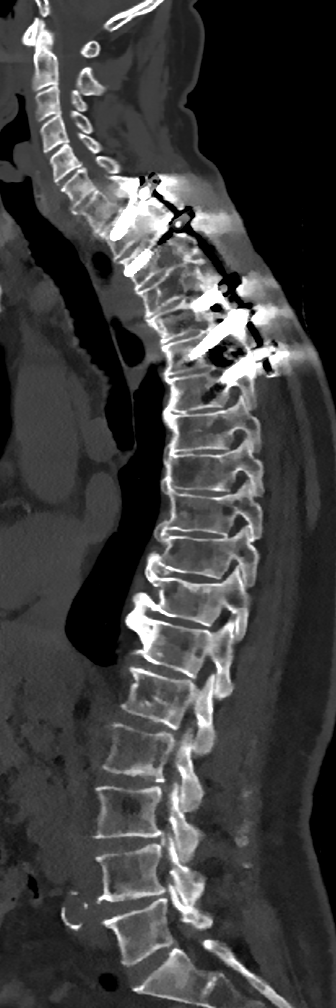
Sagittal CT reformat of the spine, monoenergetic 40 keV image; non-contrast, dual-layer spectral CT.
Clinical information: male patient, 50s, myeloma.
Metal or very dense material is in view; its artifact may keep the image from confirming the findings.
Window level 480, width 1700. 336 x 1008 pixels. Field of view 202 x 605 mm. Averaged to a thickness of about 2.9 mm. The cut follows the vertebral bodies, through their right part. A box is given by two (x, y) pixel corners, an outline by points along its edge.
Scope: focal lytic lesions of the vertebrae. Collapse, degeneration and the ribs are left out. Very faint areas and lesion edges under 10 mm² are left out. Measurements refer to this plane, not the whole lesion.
Levels shown: C1 to L5.
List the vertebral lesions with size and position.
[{"label": "lytic lesion", "size": "5 by 3 mm", "location": "(39, 62)-(44, 68)"},
{"label": "lytic lesion", "size": "9 by 6 mm", "location": "(87, 207)-(97, 218)"},
{"label": "lytic lesion", "size": "9 by 5 mm", "location": "(115, 240)-(124, 253)"},
{"label": "lytic lesion", "size": "10 by 8 mm", "location": "(163, 278)-(176, 293)"},
{"label": "lytic lesion", "size": "14 by 7 mm", "location": "(179, 418)-(191, 441)"},
{"label": "lytic lesion", "size": "19 by 9 mm", "location": "outline (219, 417) (225, 419) (225, 421) (229, 423) (230, 427) (226, 430) (215, 434) (209, 432) (206, 434) (205, 438) (202, 438) (200, 435) (202, 432) (200, 427) (204, 423) (203, 425) (205, 427) (210, 426)"},
{"label": "lytic lesion", "size": "18 by 14 mm", "location": "(172, 459)-(199, 484)"},
{"label": "lytic lesion", "size": "4 by 3 mm", "location": "(242, 456)-(248, 460)"},
{"label": "lytic lesion", "size": "12 by 7 mm", "location": "(176, 501)-(192, 512)"},
{"label": "lytic lesion", "size": "6 by 5 mm", "location": "(223, 506)-(231, 514)"},
{"label": "lytic lesion", "size": "9 by 5 mm", "location": "(171, 540)-(179, 553)"},
{"label": "lytic lesion", "size": "16 by 14 mm", "location": "(191, 542)-(213, 567)"},
{"label": "lytic lesion", "size": "10 by 6 mm", "location": "(164, 583)-(176, 596)"},
{"label": "lytic lesion", "size": "6 by 5 mm", "location": "(180, 642)-(188, 650)"},
{"label": "lytic lesion", "size": "16 by 11 mm", "location": "(136, 678)-(154, 701)"},
{"label": "lytic lesion", "size": "10 by 7 mm", "location": "(177, 690)-(189, 704)"},
{"label": "lytic lesion", "size": "12 by 5 mm", "location": "(153, 749)-(161, 767)"},
{"label": "lytic lesion", "size": "12 by 11 mm", "location": "(122, 796)-(140, 814)"}]